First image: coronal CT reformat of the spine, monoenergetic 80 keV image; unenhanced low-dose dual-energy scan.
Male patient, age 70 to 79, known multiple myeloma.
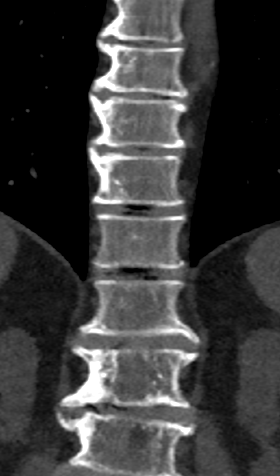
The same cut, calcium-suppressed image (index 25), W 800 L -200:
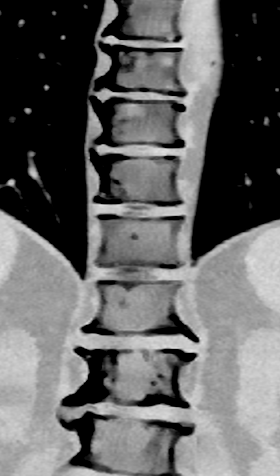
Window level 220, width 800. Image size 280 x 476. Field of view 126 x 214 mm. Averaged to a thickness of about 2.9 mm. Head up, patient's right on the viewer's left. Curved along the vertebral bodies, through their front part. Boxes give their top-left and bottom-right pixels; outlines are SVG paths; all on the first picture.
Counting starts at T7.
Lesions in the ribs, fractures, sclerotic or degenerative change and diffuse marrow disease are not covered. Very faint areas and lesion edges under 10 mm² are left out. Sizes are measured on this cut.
Vertebrae in view: T7 to L2.
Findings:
- Osteolytic lesion, 1.4 x 0.9 cm, at x1=127 y1=424 x2=150 y2=453.